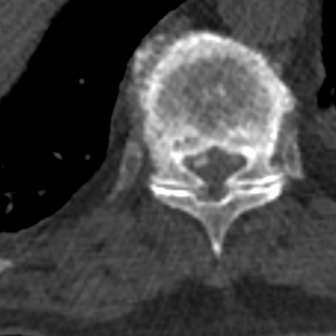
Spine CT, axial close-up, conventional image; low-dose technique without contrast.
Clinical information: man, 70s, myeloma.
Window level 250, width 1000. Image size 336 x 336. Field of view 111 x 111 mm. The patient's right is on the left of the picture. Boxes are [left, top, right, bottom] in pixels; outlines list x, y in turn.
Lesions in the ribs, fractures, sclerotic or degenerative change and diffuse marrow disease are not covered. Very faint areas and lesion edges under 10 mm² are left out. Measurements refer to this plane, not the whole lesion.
Region: thoracic spine.
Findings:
No lytic lesion is recorded on this cut.